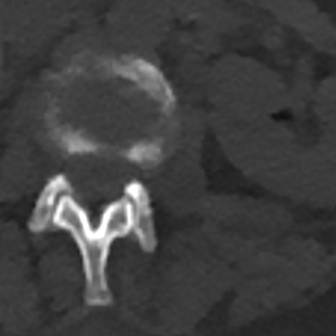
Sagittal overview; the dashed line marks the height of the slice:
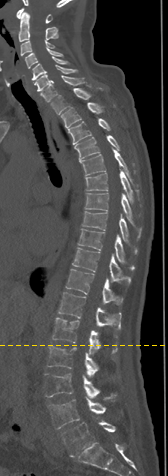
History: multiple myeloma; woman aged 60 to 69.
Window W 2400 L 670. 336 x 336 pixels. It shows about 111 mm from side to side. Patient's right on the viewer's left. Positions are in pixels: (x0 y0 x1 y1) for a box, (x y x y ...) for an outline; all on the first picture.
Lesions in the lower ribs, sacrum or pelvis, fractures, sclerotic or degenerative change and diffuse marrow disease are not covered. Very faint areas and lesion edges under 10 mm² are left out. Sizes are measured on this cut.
Top picture: transverse CT image centered on the spine, virtual monoenergetic reconstruction at 40 keV; unenhanced low-dose dual-energy scan.
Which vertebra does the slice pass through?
The slice cuts parts of L1 and L2.
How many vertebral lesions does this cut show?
No lytic lesion was outlined on this cut.